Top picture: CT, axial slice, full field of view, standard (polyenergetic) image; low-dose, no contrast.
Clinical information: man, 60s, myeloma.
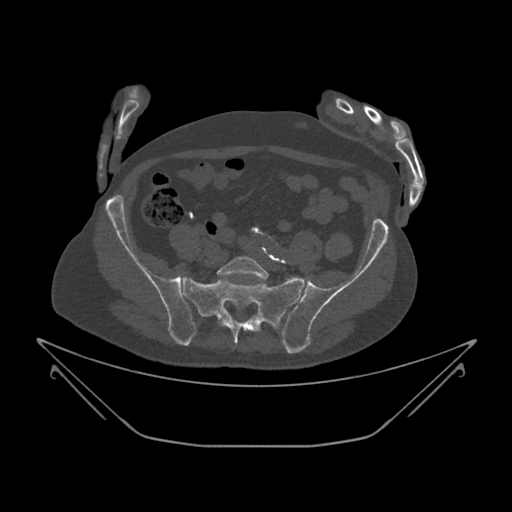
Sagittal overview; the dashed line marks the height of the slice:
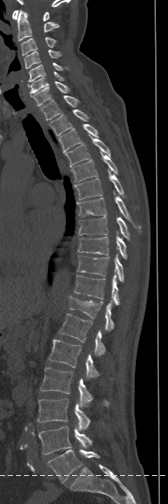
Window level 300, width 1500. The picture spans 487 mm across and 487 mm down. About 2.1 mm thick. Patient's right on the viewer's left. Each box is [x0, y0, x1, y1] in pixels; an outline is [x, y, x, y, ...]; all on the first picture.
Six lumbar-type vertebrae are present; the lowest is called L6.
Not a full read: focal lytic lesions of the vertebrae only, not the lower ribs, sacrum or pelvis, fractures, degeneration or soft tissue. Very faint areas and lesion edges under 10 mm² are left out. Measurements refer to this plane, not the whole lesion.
The slice passes through L6.
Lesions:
No lytic lesion is recorded on this cut.